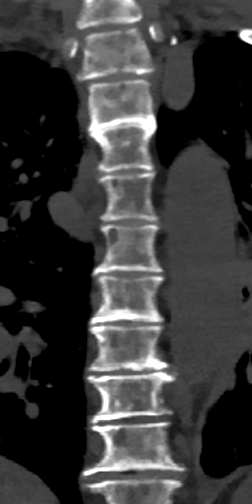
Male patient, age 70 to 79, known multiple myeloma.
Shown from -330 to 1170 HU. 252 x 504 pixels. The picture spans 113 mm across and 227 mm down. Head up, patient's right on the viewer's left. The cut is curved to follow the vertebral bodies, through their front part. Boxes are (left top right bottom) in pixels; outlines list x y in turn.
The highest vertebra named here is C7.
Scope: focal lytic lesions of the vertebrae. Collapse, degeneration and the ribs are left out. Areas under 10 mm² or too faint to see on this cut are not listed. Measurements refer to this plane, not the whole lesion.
Spine CT, coronal reformat, monoenergetic 40 keV image; unenhanced low-dose dual-energy scan.
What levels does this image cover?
Levels shown: C7 to T10.
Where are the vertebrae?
C7: (76 0 140 27); T1: (80 29 152 78); T2: (89 79 155 130); T3: (91 124 153 170); T4: (100 173 155 219); T5: (95 225 161 272); T6: (92 277 161 322); T7: (91 326 166 371); T8: (89 373 172 421); T9: (83 424 183 474); T10: (88 480 179 503)
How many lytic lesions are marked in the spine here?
Eleven focal lytic lesions.
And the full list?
- Focal lytic lesion, 6 x 4 mm, at (103 2 114 15).
- Focal lytic lesion, 6 x 4 mm, at (106 89 118 98).
- Focal lytic lesion, 8 x 6 mm, at (121 98 135 114).
- Focal lytic lesion, 8 x 6 mm, at (120 149 135 162).
- Focal lytic lesion, 14 x 11 mm, at (123 180 146 207).
- Focal lytic lesion, 6 x 4 mm, at (108 229 116 242).
- Focal lytic lesion, 13 x 9 mm, at (120 245 148 264).
- Focal lytic lesion, 6 x 4 mm, at (109 334 118 346).
- Focal lytic lesion, 17 x 13 mm, at (121 382 150 410).
- Focal lytic lesion, 8 x 6 mm, at (113 429 125 445).
- Focal lytic lesion, partly visible, at (128 485 148 503).